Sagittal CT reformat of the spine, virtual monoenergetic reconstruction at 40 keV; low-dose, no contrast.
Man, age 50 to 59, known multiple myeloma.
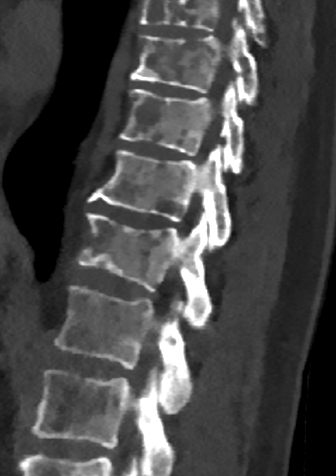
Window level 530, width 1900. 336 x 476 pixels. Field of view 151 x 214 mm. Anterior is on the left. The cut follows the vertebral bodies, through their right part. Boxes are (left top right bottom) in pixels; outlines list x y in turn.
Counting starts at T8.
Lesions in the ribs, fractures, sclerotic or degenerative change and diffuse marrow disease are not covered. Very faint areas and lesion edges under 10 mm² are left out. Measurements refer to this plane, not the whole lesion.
The image shows T8 to L3.
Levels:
T8: (142 0 265 44)
T9: (131 30 256 104)
T10: (120 88 243 172)
T11: (88 148 232 249)
T12: (77 214 210 327)
L1: (55 287 191 413)
L2: (33 370 171 475)
L3: (20 455 136 475)
Spine lesions on this image:
| Finding | Size | Location |
|---|---|---|
| focal osteolytic lesion | partly shown | in 2 parts, outline (171 0 176 0 184 9 189 0 195 0 194 8 185 9 188 15 195 16 195 23 188 24 186 20 178 17 175 20 172 20 174 14 168 6) and outline (151 0 163 0 162 20 150 21 147 19 148 5) |
| focal osteolytic lesion | 27 mm | outline (158 41 162 41 167 53 173 53 174 47 182 46 184 44 201 44 195 49 187 50 184 53 184 56 177 62 184 69 182 71 181 80 185 82 183 83 175 77 176 72 166 63 170 62 172 59 166 55 159 57 156 61 156 63 160 65 160 68 167 73 166 79 157 71 146 66 147 57 151 53 157 51 158 48 156 45 158 44) |
| focal osteolytic lesion | 20 mm | outline (147 97 164 102 158 107 160 116 154 125 147 128 147 131 137 131 134 135 137 124 135 111) |
| focal osteolytic lesion | 12 mm | (114 179 141 199) |
| focal osteolytic lesion | 12 mm | (157 200 182 213) |
| focal osteolytic lesion | 15 mm | outline (97 221 105 221 114 226 113 230 115 232 114 236 107 237 100 244 96 245 101 252 94 252 93 247 88 243 91 237 97 236 100 229 97 226) |
| focal osteolytic lesion | 24 mm | outline (162 231 166 231 167 233 158 242 158 245 153 246 150 249 147 257 149 264 144 276 140 276 140 262 143 256 140 249 144 248 147 242 138 239 138 237 144 232 149 232 152 238 157 238 161 236) |
| focal osteolytic lesion | 28 mm | outline (68 387 77 387 77 394 79 396 86 396 88 398 104 396 106 403 104 410 97 408 95 410 69 411 71 419 69 425 60 431 56 431 51 426 59 412 56 408 64 401 64 390) |